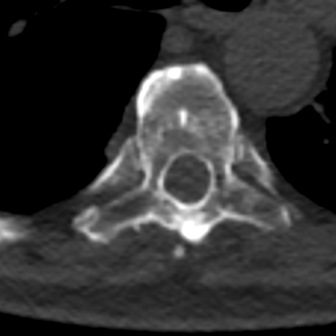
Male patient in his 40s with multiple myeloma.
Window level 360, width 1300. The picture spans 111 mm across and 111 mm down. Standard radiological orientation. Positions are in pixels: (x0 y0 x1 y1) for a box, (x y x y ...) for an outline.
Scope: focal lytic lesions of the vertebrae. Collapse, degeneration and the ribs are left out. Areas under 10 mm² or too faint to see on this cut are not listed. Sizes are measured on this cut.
Transverse CT image centered on the spine, conventional reconstruction; non-contrast, dual-layer spectral CT.
Thoracic spine.
The slice cuts parts of T5 and T6.
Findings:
No lytic lesion is recorded on this cut.